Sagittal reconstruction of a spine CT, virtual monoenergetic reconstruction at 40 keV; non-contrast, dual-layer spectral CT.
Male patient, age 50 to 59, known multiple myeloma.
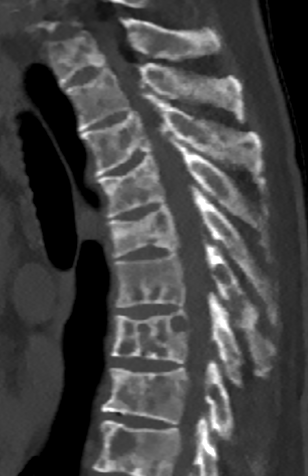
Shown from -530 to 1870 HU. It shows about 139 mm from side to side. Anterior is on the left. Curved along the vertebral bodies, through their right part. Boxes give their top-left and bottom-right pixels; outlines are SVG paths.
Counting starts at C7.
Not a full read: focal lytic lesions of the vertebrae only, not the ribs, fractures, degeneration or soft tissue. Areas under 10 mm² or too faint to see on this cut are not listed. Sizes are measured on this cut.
Levels shown: C7 to T10.
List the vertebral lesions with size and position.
| Label | Size on this cut | Position |
|---|---|---|
| focal osteolytic lesion | 0.9 x 0.5 cm | in 3 parts (size of the first), x1=42 y1=10 x2=61 y2=20, x1=38 y1=0 x2=53 y2=6 and x1=9 y1=0 x2=29 y2=2 |
| focal osteolytic lesion | 0.6 x 0.4 cm | in 2 parts (size of the first), x1=53 y1=43 x2=65 y2=52 and x1=79 y1=45 x2=88 y2=52 |
| focal osteolytic lesion | 0.6 x 0.4 cm | x1=103 y1=74 x2=113 y2=86 |
| focal osteolytic lesion | 1.3 x 0.6 cm | x1=99 y1=138 x2=113 y2=165 |
| focal osteolytic lesion | 1.0 x 0.6 cm | x1=118 y1=128 x2=132 y2=148 |
| focal osteolytic lesion | 1.6 x 1.2 cm | outline M124 179H131L134 187L148 191L146 200L125 202L121 208L117 207V204L125 201L120 197L122 192L118 189L122 187Z |
| focal osteolytic lesion | 0.5 x 0.3 cm | x1=157 y1=213 x2=163 y2=224 |
| focal osteolytic lesion | 0.6 x 0.5 cm | x1=132 y1=287 x2=143 y2=300 |
| focal osteolytic lesion | 0.7 x 0.3 cm | x1=149 y1=287 x2=158 y2=299 |
| focal osteolytic lesion | 0.7 x 0.4 cm | x1=164 y1=288 x2=177 y2=298 |
| focal osteolytic lesion | 1.8 x 1.0 cm | in 3 parts (size of the first), outline M140 324H145L150 329L145 339L152 340L157 346L164 348V355H158L155 351H149L145 355L142 354L146 340L140 338V333L138 331V325Z, x1=120 y1=339 x2=134 y2=353 and x1=125 y1=323 x2=132 y2=333 |
| focal osteolytic lesion | 0.9 x 0.4 cm | x1=157 y1=322 x2=165 y2=341 |
| focal osteolytic lesion | 0.8 x 0.7 cm | x1=170 y1=316 x2=187 y2=331 |
| focal osteolytic lesion | 1.1 x 0.6 cm | in 2 parts (size of the first), x1=118 y1=386 x2=137 y2=408 and x1=148 y1=400 x2=154 y2=412 |
| focal osteolytic lesion | 1.5 x 1.1 cm | x1=110 y1=429 x2=135 y2=459 |